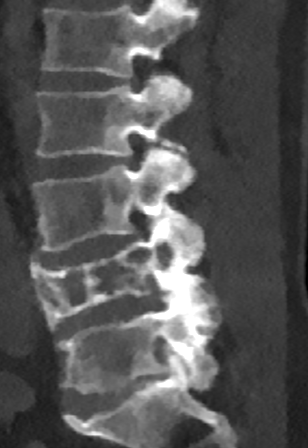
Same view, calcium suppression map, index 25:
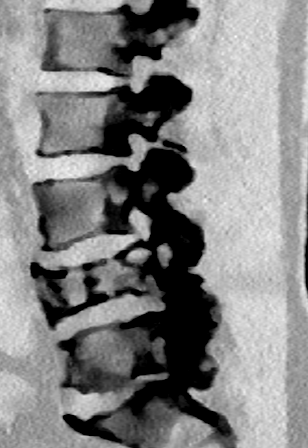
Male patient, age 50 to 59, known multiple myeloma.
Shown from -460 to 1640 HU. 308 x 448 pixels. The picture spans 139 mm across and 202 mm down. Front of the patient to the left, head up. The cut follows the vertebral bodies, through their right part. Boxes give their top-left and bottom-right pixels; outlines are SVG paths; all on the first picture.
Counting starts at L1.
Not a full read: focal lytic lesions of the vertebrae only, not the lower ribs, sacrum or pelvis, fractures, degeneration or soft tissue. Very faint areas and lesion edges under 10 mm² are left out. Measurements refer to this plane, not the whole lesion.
Top picture: sagittal reconstruction of a spine CT, 40 keV virtual monoenergetic image; low-dose technique without contrast.
The image shows L1 to L5.
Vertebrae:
L1: x1=42 y1=0 x2=197 y2=77; L2: x1=37 y1=76 x2=190 y2=156; L3: x1=33 y1=148 x2=195 y2=251; L4: x1=31 y1=220 x2=214 y2=326; L5: x1=59 y1=292 x2=216 y2=393
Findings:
Focal osteolytic lesion, 8 by 5 mm, at x1=59 y1=17 x2=70 y2=33. 14 by 8 mm focal osteolytic lesion, at x1=81 y1=190 x2=102 y2=218. Focal osteolytic lesion, 16 by 10 mm, at x1=63 y1=271 x2=84 y2=304. 19 by 13 mm focal osteolytic lesion, in 2 parts (size of the first), outline M112 260H114L118 266L125 269H133V271L115 275L112 278L114 283L112 293H109L105 290L101 291L97 289L102 279L96 275V268L106 266Z and x1=128 y1=250 x2=149 y2=261.
Summary: four focal osteolytic lesions. Largest: 19 by 13 mm.